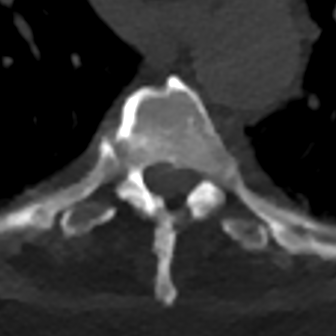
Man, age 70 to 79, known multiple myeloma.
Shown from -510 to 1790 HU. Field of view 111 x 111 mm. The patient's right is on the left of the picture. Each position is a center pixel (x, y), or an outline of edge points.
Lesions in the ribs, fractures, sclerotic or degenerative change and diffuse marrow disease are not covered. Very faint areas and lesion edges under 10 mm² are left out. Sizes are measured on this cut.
Axial CT of the spine, zoomed in, virtual monoenergetic reconstruction at 40 keV; low-dose, no contrast.
Thoracic spine.
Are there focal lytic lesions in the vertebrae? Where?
No lytic lesion is recorded on this cut.